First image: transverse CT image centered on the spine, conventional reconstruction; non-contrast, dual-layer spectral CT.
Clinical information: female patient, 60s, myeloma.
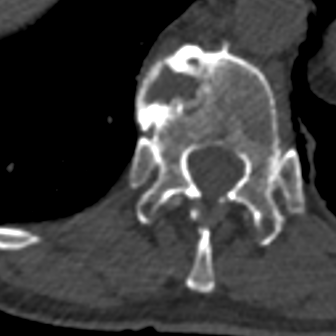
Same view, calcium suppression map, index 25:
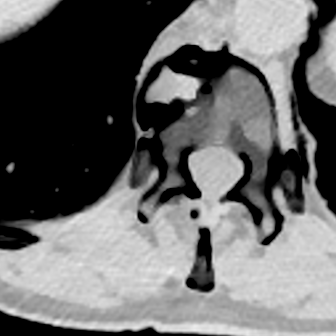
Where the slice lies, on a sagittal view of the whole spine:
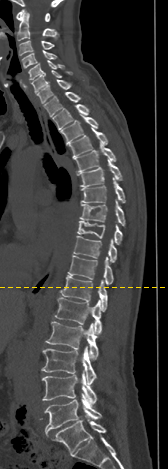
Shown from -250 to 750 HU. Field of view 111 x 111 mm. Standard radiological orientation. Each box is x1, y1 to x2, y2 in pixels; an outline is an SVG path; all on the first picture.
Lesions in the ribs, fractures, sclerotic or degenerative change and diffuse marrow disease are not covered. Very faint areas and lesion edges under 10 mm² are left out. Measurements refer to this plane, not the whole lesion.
The slice cuts parts of T11 and T12.
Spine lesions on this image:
17 x 12 mm lytic lesion, at x1=148 y1=67 x2=198 y2=102; about 30 HU inside.
In all, one lytic lesion on this image.